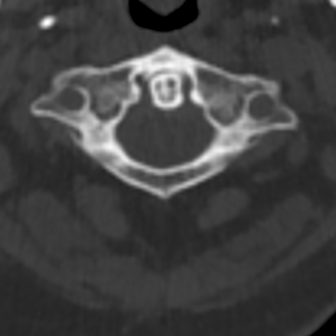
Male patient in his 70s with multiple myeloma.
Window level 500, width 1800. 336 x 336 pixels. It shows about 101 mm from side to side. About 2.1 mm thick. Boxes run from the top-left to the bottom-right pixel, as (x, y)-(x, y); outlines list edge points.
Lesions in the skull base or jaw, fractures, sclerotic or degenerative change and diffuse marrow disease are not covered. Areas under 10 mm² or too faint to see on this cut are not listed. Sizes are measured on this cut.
Transverse CT image centered on the spine, conventional reconstruction; low-dose technique without contrast.
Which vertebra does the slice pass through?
Levels in the slice: C1 and C2.
C1 lies at (31, 45)-(297, 197).
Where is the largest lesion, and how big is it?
No lytic lesion is recorded on this cut.